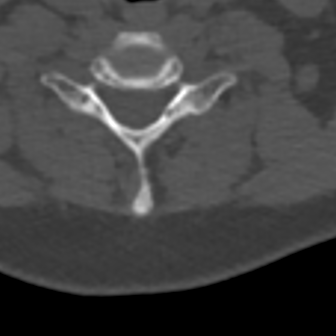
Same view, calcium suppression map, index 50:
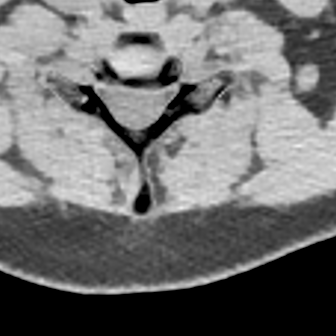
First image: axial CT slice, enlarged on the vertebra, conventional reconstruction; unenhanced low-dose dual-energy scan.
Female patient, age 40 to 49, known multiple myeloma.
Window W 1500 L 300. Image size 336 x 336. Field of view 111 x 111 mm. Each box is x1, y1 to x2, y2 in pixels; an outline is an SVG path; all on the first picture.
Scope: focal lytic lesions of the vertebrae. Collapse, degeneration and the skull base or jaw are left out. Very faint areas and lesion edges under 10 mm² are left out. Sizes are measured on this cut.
Cervical spine.
Findings:
No lytic lesion is recorded on this cut.